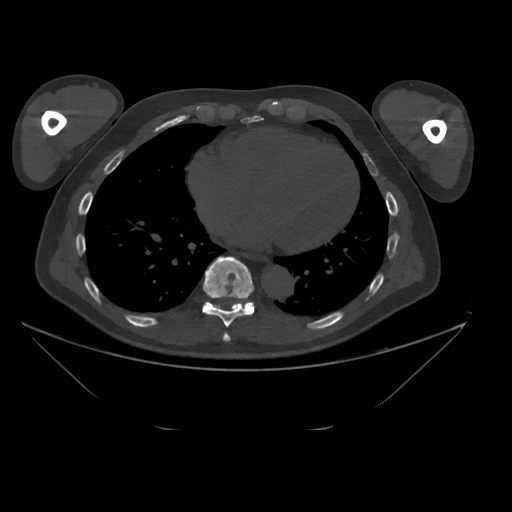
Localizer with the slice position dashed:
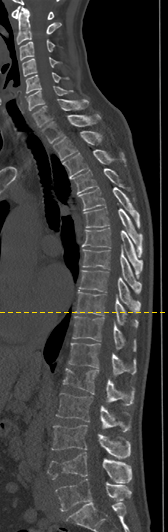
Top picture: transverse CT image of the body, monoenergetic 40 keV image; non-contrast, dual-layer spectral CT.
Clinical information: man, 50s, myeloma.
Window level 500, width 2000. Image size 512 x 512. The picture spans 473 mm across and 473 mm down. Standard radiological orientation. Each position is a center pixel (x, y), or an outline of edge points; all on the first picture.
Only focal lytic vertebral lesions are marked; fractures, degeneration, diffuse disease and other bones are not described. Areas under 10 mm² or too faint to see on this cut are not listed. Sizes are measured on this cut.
Levels in the slice: T9, T10 and T11.
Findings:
20 x 10 mm focal lytic lesion, at center (230, 283).
Total: one focal lytic lesion.